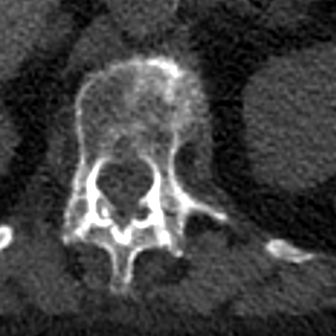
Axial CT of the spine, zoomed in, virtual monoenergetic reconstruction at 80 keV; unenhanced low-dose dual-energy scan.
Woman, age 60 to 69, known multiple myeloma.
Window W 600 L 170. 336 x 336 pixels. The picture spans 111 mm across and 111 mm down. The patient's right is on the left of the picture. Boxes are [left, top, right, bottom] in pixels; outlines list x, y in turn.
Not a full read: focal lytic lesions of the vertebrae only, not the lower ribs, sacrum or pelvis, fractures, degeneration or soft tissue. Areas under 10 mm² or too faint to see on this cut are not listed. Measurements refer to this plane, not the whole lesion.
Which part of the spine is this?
Region: thoracic and lumbar spine.
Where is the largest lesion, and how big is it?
13 mm focal osteolytic lesion, at [84, 81, 121, 109].